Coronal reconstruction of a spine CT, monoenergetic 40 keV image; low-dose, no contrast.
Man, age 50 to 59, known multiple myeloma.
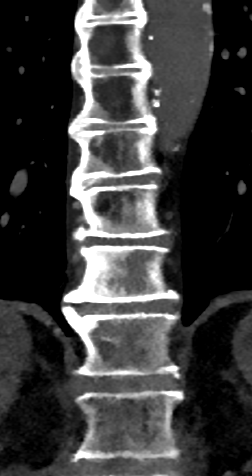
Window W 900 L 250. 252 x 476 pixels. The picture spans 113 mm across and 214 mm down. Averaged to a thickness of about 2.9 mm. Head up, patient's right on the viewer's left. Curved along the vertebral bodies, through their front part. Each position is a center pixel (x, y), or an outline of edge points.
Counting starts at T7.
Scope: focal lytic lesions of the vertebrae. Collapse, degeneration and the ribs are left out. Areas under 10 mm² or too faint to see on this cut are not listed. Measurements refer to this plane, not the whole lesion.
Vertebrae in view: T7 to L2.
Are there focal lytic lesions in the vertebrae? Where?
| Finding | Size | Location |
|---|---|---|
| lytic lesion | partly shown | center (109, 5) |
| lytic lesion | 21 x 19 mm | outline (113, 24) (122, 24) (128, 28) (124, 41) (130, 56) (125, 63) (107, 65) (100, 63) (92, 54) (88, 42) (96, 27) |
| lytic lesion | 22 x 19 mm | outline (110, 76) (126, 76) (133, 81) (130, 86) (132, 113) (124, 120) (112, 118) (111, 114) (103, 109) (92, 95) (92, 85) (99, 80) (106, 81) |
| lytic lesion | 18 x 13 mm | outline (108, 134) (117, 136) (117, 146) (121, 151) (126, 148) (128, 149) (123, 160) (122, 152) (119, 151) (117, 153) (116, 158) (119, 165) (116, 165) (112, 161) (104, 161) (100, 156) (94, 155) (90, 149) (89, 145) (92, 139) (96, 139) (101, 143) |
| lytic lesion | 19 x 13 mm | outline (101, 192) (131, 192) (133, 194) (134, 198) (132, 200) (129, 199) (128, 195) (124, 195) (121, 198) (122, 207) (117, 211) (120, 218) (119, 221) (110, 219) (112, 212) (117, 210) (113, 204) (106, 214) (99, 214) (94, 209) (97, 198) |
| lytic lesion | 18 x 12 mm | in 2 parts (size of the first), outline (101, 321) (108, 321) (113, 326) (115, 334) (112, 335) (103, 331) (100, 338) (119, 348) (119, 352) (116, 352) (109, 360) (104, 360) (101, 357) (99, 349) (90, 339) (90, 334) and center (128, 339) |